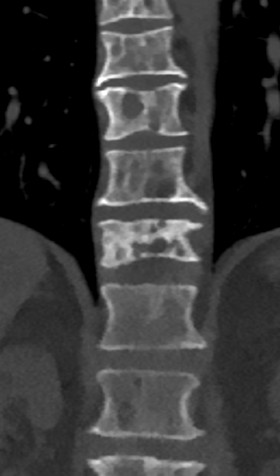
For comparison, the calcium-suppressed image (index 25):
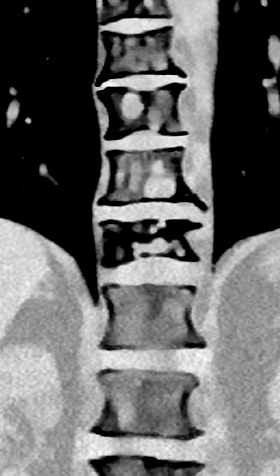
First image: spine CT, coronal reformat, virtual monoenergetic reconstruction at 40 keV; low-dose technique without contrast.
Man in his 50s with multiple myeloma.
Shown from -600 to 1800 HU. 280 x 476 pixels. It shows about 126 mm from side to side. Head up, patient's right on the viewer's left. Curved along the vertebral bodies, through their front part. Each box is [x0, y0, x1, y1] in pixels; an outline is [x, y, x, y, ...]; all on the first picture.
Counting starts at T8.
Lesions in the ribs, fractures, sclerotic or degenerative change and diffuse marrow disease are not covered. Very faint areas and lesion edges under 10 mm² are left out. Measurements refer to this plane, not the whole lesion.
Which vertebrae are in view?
Vertebrae in view: T8 to L3.
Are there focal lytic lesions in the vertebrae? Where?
Partly shown osteolytic lesion, at [144, 0, 152, 9].
13 x 8 mm osteolytic lesion, in 3 parts (size of the first), [120, 51, 147, 70], [153, 53, 167, 69] and [111, 39, 121, 54].
12 x 10 mm osteolytic lesion, at [122, 92, 143, 118].
9 x 5 mm osteolytic lesion, at [149, 111, 160, 130].
12 x 3 mm osteolytic lesion, at [116, 159, 123, 184].
14 x 5 mm osteolytic lesion, at [129, 161, 140, 190].
18 x 13 mm osteolytic lesion, at [144, 161, 173, 197].
20 x 6 mm osteolytic lesion, outline [159, 239, 163, 239, 168, 246, 173, 241, 176, 241, 176, 244, 175, 246, 170, 245, 165, 250, 157, 253, 142, 251, 136, 256, 134, 254, 134, 243, 144, 245].
13 x 8 mm osteolytic lesion, at [116, 401, 135, 429].